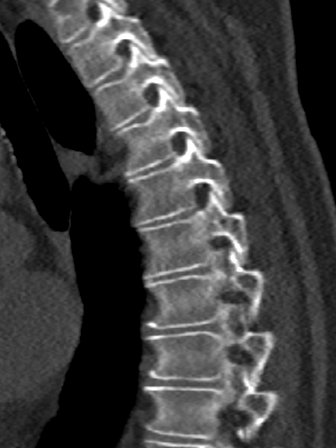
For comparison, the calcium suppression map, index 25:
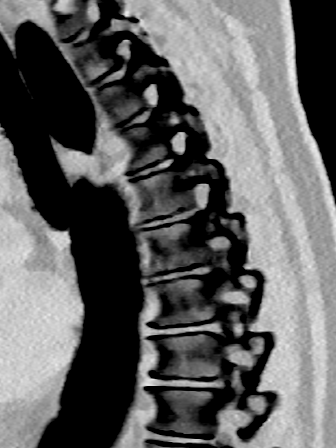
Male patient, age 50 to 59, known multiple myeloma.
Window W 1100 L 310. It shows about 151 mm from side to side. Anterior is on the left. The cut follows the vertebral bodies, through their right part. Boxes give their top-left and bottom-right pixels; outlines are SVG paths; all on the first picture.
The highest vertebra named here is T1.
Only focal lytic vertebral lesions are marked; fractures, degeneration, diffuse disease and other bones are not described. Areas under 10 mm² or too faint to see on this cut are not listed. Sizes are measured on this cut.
First image: sagittal reconstruction of a spine CT, conventional reconstruction; non-contrast, dual-layer spectral CT.
Vertebrae in view: T1 to T10.
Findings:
Partly shown focal osteolytic lesion, at x1=54 y1=0 x2=70 y2=13.
0.8 x 0.5 cm focal osteolytic lesion, at x1=250 y1=397 x2=263 y2=409.